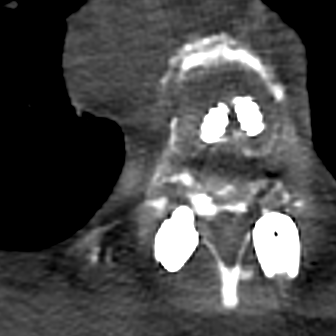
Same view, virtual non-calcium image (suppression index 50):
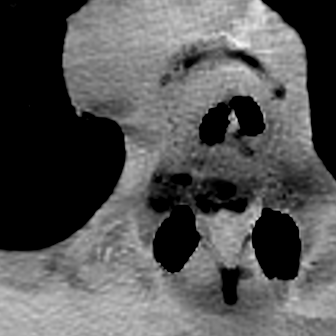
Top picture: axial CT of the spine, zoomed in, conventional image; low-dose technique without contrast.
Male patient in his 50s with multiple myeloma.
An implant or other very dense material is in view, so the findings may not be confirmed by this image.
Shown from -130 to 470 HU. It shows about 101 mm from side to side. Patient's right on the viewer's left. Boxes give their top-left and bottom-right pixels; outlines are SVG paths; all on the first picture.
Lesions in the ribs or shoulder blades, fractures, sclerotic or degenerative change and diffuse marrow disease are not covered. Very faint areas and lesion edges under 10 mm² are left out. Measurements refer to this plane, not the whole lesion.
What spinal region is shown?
Thoracic spine.
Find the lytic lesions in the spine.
No lytic lesion was outlined on this cut.